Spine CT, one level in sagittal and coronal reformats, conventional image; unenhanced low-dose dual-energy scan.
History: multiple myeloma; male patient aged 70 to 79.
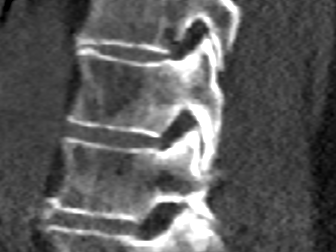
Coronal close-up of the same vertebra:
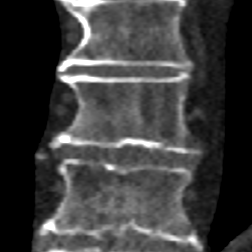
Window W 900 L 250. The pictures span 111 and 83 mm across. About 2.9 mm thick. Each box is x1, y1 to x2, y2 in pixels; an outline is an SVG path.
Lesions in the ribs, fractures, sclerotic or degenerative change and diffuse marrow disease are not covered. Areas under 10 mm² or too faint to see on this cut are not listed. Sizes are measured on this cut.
Thoracic spine.
The pictures are centered on T10. Also in view: T9, T11 and T12.
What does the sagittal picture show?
6 x 5 mm focal osteolytic lesion, at x1=165 y1=5 x2=180 y2=22.
6 x 3 mm focal osteolytic lesion, at x1=165 y1=27 x2=174 y2=43.
22 x 18 mm focal osteolytic lesion, at x1=85 y1=61 x2=142 y2=120.
9 x 5 mm focal osteolytic lesion, at x1=73 y1=146 x2=90 y2=174.
11 x 7 mm focal osteolytic lesion, at x1=147 y1=171 x2=181 y2=191.
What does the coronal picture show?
- 10 x 7 mm focal osteolytic lesion, at x1=132 y1=3 x2=160 y2=27.
- 4 x 4 mm focal osteolytic lesion, at x1=96 y1=94 x2=107 y2=105.
- 18 x 5 mm focal osteolytic lesion, in 2 parts (size of the first), x1=160 y1=84 x2=175 y2=138 and x1=141 y1=87 x2=154 y2=125.
- 8 x 5 mm focal osteolytic lesion, at x1=77 y1=167 x2=101 y2=185.